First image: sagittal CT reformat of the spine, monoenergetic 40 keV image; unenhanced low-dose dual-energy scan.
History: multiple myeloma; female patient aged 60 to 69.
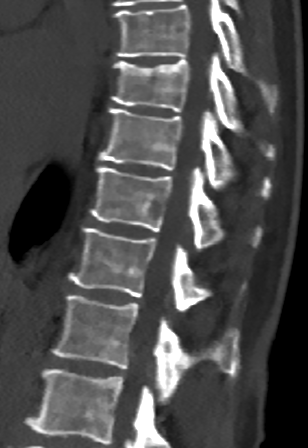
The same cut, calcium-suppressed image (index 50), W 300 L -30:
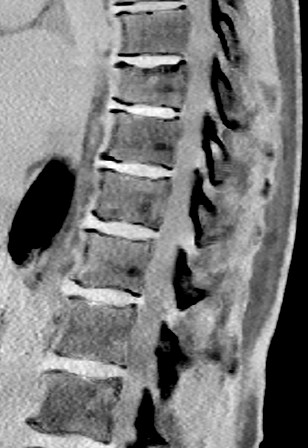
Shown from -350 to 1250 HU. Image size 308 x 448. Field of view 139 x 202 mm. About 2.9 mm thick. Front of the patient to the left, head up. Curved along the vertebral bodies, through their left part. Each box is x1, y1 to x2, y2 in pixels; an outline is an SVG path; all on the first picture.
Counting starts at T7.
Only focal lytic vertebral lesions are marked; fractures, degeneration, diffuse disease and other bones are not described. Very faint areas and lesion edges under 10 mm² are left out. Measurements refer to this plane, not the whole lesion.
The image shows T7 to L2.
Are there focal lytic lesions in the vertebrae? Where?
| Finding | Size | Location |
|---|---|---|
| focal osteolytic lesion | 6 x 5 mm | x1=127 y1=18 x2=137 y2=28 |
| focal osteolytic lesion | 9 x 6 mm | x1=149 y1=201 x2=161 y2=219 |